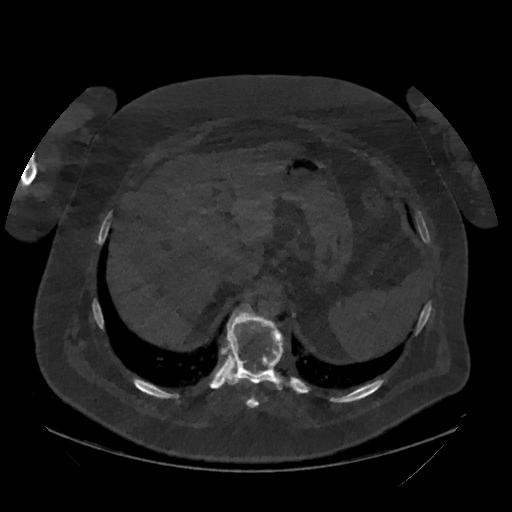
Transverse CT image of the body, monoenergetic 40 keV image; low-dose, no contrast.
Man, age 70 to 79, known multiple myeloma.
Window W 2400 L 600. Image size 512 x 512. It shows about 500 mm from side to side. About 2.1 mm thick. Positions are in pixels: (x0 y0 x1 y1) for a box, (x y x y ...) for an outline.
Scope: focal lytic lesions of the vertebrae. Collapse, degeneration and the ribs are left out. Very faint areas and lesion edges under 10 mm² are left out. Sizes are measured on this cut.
Region: thoracic spine.
The vertebra's cross-section is at (227 304 282 389).
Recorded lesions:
| Finding | Size | Location |
|---|---|---|
| osteolytic lesion | 30 by 19 mm | outline (248 340 249 342 252 340 255 344 258 343 259 345 266 344 267 346 264 349 266 350 266 353 262 353 260 357 242 359 239 356 240 354 242 357 246 357 247 355 240 350 243 348 243 346) |